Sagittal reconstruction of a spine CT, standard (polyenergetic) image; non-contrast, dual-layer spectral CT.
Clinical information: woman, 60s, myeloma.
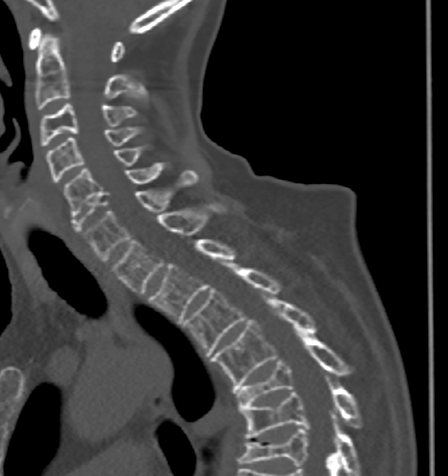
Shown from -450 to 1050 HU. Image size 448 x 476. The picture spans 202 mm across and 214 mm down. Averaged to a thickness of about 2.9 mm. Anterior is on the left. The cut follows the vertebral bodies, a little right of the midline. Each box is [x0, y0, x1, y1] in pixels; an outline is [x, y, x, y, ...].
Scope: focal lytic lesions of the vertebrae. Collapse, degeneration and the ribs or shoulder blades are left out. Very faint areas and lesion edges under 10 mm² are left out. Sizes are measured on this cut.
The image shows C1 to T8.
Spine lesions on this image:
1.0 x 0.7 cm focal osteolytic lesion, in 2 parts (size of the first), [43, 74, 61, 89] and [42, 59, 58, 71].
1.2 x 0.6 cm focal osteolytic lesion, at [47, 113, 72, 129]; about -10 HU inside.
0.8 x 0.6 cm focal osteolytic lesion, in 2 parts (size of the first), [107, 223, 119, 239] and [94, 232, 102, 239].
1.1 x 0.5 cm focal osteolytic lesion, in 2 parts (size of the first), [216, 304, 228, 326] and [205, 327, 213, 342].
1.3 x 1.2 cm focal osteolytic lesion, in 2 parts (size of the first), outline [245, 351, 250, 355, 248, 367, 245, 369, 241, 366, 239, 370, 242, 375, 239, 378, 236, 378, 233, 370, 224, 362, 221, 356, 232, 356, 234, 353, 240, 355] and [249, 338, 261, 349]; about 40 HU inside.
0.9 x 0.7 cm focal osteolytic lesion, at [255, 410, 269, 429]; about 0 HU inside.
0.7 x 0.4 cm focal osteolytic lesion, at [290, 439, 301, 454].